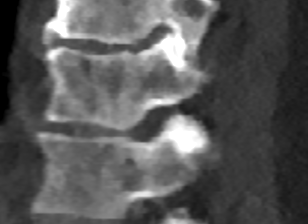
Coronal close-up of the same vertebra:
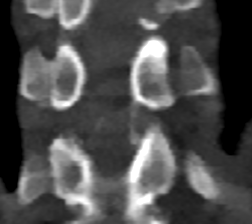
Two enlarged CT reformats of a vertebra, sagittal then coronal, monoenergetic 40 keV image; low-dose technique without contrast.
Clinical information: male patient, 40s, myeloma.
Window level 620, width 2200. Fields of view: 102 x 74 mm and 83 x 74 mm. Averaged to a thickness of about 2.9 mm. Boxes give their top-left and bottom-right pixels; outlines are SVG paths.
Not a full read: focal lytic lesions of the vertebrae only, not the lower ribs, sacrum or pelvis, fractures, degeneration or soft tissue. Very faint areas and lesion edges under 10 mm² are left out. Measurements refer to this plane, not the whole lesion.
Thoracic spine.
Centered on T11. Also in view: T10 and T12.
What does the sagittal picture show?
0.6 x 0.4 cm focal lytic lesion, at x1=78 y1=61 x2=90 y2=76.
0.7 x 0.5 cm focal lytic lesion, at x1=84 y1=93 x2=100 y2=114.
1.1 x 0.5 cm focal lytic lesion, outline M112 66L114 70L121 67V86L115 97H111L105 81L113 75L108 70Z.
1.2 x 0.6 cm focal lytic lesion, outline M167 69L172 72L171 81L145 90L141 87L143 78L150 72L162 73Z.
0.6 x 0.4 cm focal lytic lesion, at x1=122 y1=175 x2=137 y2=188.
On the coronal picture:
- Partly shown focal lytic lesion, at x1=139 y1=0 x2=156 y2=20.
- 0.7 x 0.6 cm focal lytic lesion, at x1=56 y1=73 x2=76 y2=90.
- 0.6 x 0.4 cm focal lytic lesion, at x1=142 y1=83 x2=159 y2=95.
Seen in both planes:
Sagittal x1=141 y1=69 x2=172 y2=90 matches coronal x1=56 y1=73 x2=76 y2=90; AP 10 mm, transverse 7 mm, craniocaudal 7 mm.